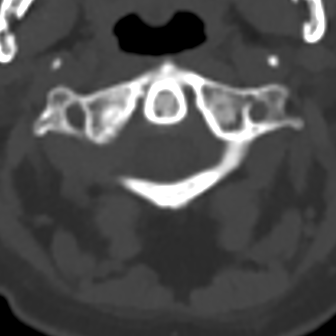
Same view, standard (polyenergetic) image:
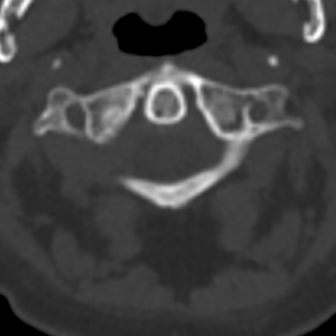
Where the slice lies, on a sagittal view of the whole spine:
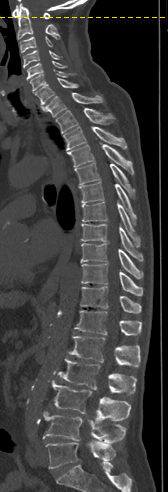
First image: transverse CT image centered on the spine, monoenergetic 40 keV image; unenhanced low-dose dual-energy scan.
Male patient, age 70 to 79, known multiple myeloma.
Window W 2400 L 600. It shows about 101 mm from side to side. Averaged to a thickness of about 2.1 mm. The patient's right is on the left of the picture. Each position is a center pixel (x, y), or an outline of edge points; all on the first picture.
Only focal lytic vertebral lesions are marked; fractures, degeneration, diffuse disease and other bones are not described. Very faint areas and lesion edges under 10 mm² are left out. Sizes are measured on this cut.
The slice cuts parts of C1 and C2.
Recorded lesions:
No focal lytic lesion is marked on this image.